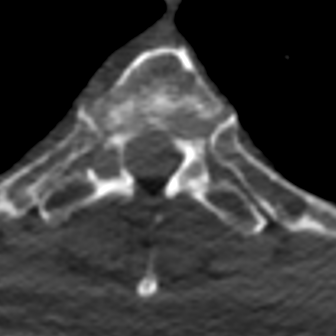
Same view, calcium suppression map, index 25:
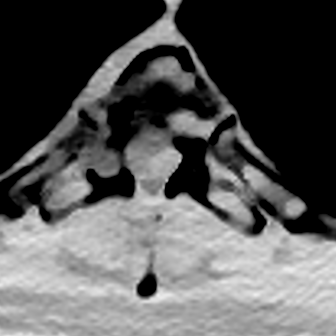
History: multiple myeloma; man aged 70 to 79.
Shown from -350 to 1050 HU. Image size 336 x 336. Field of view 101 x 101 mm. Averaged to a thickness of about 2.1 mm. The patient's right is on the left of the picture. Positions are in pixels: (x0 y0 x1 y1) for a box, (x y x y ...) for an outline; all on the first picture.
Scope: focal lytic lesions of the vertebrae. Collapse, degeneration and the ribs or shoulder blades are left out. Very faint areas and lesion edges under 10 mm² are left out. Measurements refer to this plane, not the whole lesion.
Top picture: spine CT, axial close-up, conventional image; low-dose, no contrast.
Region: thoracic spine.
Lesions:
| Finding | Size | Location |
|---|---|---|
| focal osteolytic lesion | 9 x 6 mm | (151 56 178 76) |
| focal osteolytic lesion | 5 x 3 mm | (182 75 194 90) |